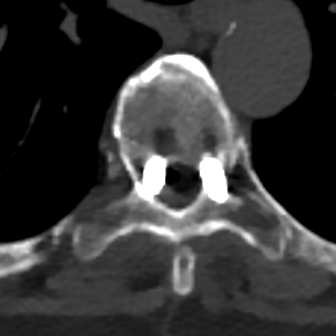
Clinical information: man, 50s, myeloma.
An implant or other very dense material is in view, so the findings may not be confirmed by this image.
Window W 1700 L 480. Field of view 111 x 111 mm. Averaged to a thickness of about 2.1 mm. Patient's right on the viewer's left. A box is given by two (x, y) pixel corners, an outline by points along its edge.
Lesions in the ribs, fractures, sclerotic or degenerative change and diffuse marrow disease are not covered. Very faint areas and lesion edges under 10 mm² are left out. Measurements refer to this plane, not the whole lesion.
Spine CT, axial close-up, monoenergetic 40 keV image; non-contrast, dual-layer spectral CT.
The slice lies in the thoracic spine.
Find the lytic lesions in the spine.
No lytic lesion was outlined on this cut.